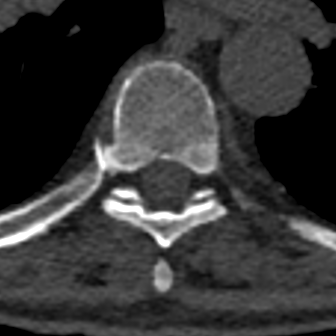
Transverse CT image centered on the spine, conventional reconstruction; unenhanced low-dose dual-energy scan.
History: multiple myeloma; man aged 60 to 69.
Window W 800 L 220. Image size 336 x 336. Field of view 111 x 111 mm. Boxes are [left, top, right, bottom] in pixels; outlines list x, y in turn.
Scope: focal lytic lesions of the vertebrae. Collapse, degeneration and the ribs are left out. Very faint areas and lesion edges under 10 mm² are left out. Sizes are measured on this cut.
The slice lies in the thoracic spine.
Levels in the slice: T6, T7 and T8.
Recorded lesions:
No lytic lesion is recorded on this cut.